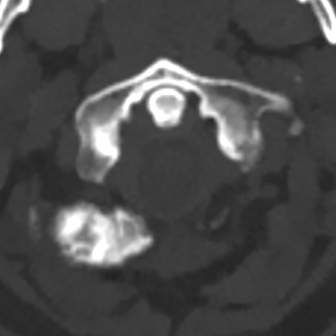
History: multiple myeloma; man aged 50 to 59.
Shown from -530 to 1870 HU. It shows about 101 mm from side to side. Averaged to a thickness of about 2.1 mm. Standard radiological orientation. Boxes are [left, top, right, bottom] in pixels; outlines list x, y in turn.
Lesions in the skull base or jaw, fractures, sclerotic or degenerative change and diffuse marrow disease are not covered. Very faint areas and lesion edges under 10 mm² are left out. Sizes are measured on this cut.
Spine CT, axial close-up, 40 keV virtual monoenergetic image; low-dose, no contrast.
The slice cuts parts of C1 and C2.
Vertebra: [73, 59, 301, 181].
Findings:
No focal lytic lesion is marked on this image.